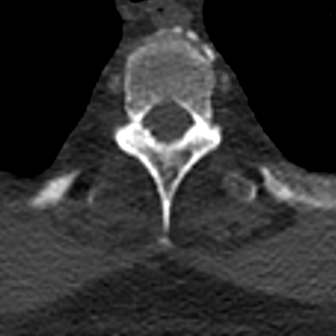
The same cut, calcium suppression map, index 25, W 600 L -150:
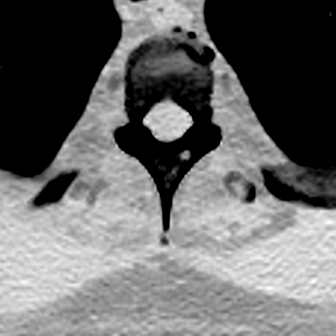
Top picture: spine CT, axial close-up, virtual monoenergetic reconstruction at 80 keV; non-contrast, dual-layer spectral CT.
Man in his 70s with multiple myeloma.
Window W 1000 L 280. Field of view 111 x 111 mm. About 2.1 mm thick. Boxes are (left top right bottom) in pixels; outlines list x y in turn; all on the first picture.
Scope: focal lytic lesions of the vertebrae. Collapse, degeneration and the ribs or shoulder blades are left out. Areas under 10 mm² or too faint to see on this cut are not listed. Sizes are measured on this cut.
Thoracic spine.
The vertebra's cross-section is at (116 41 218 225).
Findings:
No focal lytic lesion is marked on this image.